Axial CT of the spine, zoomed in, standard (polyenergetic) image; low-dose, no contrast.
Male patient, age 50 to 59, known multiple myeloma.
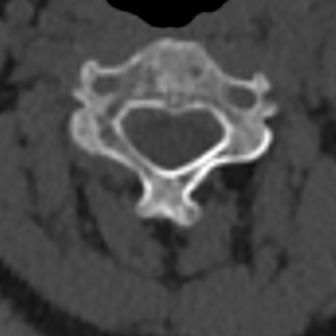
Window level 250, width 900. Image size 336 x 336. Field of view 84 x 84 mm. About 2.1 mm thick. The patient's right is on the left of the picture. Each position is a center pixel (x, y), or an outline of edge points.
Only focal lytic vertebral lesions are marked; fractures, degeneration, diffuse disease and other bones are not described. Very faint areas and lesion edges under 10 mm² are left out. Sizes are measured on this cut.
The slice lies in the cervical spine.
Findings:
0.9 x 0.4 cm focal lytic lesion, in 2 parts (size of the first), center (115, 86) and center (116, 106).